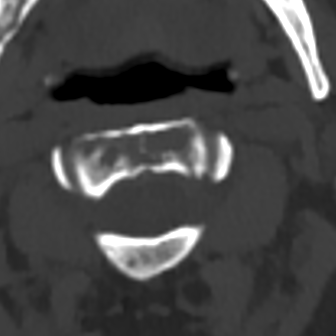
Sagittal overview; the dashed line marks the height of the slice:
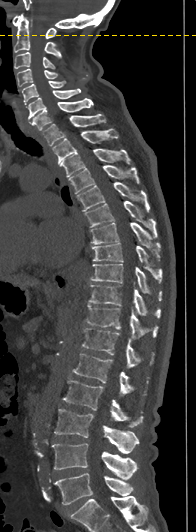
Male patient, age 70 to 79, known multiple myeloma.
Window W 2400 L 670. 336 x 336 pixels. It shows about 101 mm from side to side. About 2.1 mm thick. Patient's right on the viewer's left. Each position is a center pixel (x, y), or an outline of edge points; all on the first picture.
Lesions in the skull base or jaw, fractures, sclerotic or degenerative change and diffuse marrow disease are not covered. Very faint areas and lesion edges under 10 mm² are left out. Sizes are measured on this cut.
Top picture: axial CT slice, enlarged on the vertebra, monoenergetic 40 keV image; low-dose, no contrast.
Levels in the slice: C1 and C2.
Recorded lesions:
Lytic lesion, 25 x 10 mm, outline (175, 127) (184, 128) (187, 132) (184, 148) (164, 149) (158, 155) (157, 162) (134, 164) (129, 154) (125, 152) (118, 153) (114, 159) (107, 157) (108, 150) (120, 147) (125, 137) (138, 138) (139, 151) (144, 153) (148, 134) (168, 131).
Total: one lytic lesion.